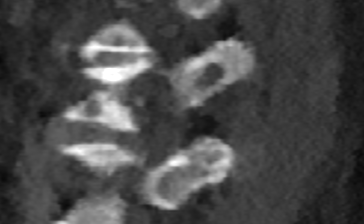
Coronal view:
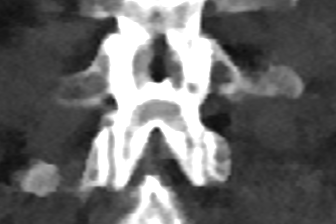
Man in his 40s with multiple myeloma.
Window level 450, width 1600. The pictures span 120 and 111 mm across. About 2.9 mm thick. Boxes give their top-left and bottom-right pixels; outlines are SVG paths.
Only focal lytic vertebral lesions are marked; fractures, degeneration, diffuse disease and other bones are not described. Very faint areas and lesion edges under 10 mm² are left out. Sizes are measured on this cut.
Two enlarged CT reformats of a vertebra, sagittal then coronal, monoenergetic 40 keV image; low-dose technique without contrast.
Lumbar spine.
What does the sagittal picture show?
| Label | Size on this cut | Position |
|---|---|---|
| lytic lesion | 6 x 3 mm | x1=87 y1=101 x2=96 y2=116 |
| lytic lesion | 10 x 6 mm | x1=196 y1=64 x2=222 y2=87 |
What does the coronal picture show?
| Label | Size on this cut | Position |
|---|---|---|
| lytic lesion | 9 x 7 mm | x1=210 y1=63 x2=230 y2=87 |
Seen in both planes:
The lesion at x1=196 y1=64 x2=222 y2=87 (sagittal) is the one at x1=210 y1=63 x2=230 y2=87 (coronal): 9 mm front to back, 7 mm side to side, 8 mm tall.